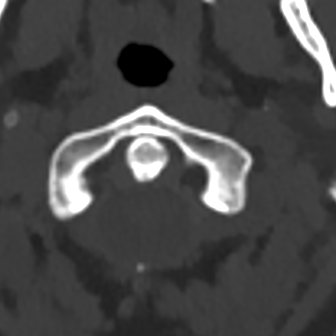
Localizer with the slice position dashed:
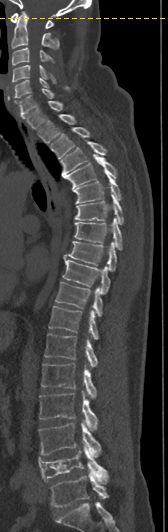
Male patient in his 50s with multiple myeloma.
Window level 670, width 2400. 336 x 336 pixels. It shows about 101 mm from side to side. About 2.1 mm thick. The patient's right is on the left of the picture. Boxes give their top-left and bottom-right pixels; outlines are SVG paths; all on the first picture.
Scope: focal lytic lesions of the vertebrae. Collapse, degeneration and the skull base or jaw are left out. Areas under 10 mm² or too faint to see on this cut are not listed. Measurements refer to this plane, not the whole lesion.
First image: axial CT slice, enlarged on the vertebra, 40 keV virtual monoenergetic image; low-dose technique without contrast.
Levels in the slice: C1 and C2.
C1 lies at x1=49 y1=107 x2=253 y2=218.
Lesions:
No focal lytic lesion is marked on this image.